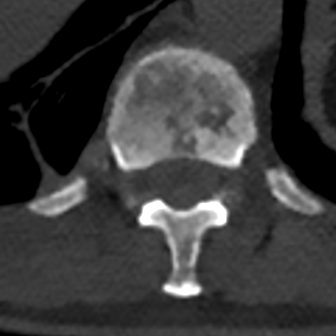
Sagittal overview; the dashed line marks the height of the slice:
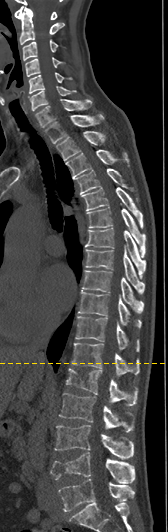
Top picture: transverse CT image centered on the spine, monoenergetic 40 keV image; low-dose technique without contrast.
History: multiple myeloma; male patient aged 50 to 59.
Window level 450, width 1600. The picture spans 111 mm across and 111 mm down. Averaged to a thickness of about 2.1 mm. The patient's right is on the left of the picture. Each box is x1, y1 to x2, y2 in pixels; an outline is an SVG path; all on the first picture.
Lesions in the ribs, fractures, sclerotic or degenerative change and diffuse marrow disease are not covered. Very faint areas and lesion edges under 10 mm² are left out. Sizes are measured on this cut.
The slice passes through T12.
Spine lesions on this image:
Osteolytic lesion, 8 x 4 mm, at x1=167 y1=109 x2=183 y2=128. 13 x 9 mm osteolytic lesion, outline M219 100H222L233 111V115L225 126L221 127L218 132L206 126H199L196 120L199 114L208 111L216 116L220 112Z.
Summary: two osteolytic lesions. The largest measures 13 x 9 mm.